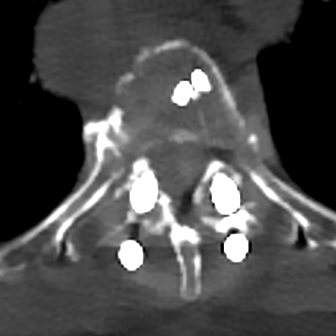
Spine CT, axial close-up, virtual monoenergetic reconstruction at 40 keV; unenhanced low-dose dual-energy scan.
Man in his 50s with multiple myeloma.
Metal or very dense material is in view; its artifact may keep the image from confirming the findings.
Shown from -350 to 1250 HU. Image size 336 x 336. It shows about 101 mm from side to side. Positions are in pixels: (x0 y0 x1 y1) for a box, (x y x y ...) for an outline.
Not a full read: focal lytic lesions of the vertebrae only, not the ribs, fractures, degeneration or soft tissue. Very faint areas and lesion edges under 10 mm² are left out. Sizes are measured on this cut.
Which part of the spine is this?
Region: thoracic spine.
Levels in the slice: T4 and T5.
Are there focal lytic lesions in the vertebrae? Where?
No lytic lesion is recorded on this cut.